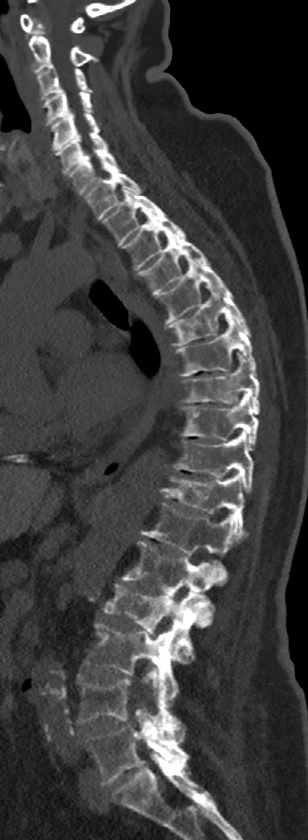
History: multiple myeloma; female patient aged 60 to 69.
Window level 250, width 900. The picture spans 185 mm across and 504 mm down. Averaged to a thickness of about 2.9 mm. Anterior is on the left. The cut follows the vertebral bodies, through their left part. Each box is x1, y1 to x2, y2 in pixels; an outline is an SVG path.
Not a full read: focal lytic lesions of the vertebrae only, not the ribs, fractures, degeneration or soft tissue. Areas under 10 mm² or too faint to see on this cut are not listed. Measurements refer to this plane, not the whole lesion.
Spine CT, sagittal reformat, 80 keV virtual monoenergetic image; unenhanced low-dose dual-energy scan.
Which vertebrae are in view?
The image shows C1 to L5.
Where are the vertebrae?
C1: x1=20 y1=14 x2=85 y2=33; C2: x1=28 y1=36 x2=97 y2=72; C3: x1=36 y1=66 x2=91 y2=99; C4: x1=44 y1=89 x2=91 y2=124; C5: x1=51 y1=113 x2=99 y2=149; C6: x1=56 y1=132 x2=107 y2=173; C7: x1=69 y1=152 x2=117 y2=193; T1: x1=84 y1=170 x2=141 y2=219; T2: x1=103 y1=188 x2=163 y2=244; T3: x1=123 y1=211 x2=184 y2=269; T4: x1=139 y1=235 x2=206 y2=293; T5: x1=158 y1=261 x2=230 y2=322; T6: x1=170 y1=289 x2=248 y2=345; T7: x1=177 y1=319 x2=255 y2=375; T8: x1=184 y1=355 x2=259 y2=413; T9: x1=183 y1=393 x2=259 y2=445; T10: x1=174 y1=432 x2=253 y2=490; T11: x1=161 y1=476 x2=245 y2=536; T12: x1=142 y1=504 x2=245 y2=584; L1: x1=123 y1=542 x2=216 y2=627; L2: x1=103 y1=585 x2=210 y2=663; L3: x1=85 y1=624 x2=177 y2=705; L4: x1=78 y1=669 x2=184 y2=739; L5: x1=87 y1=715 x2=187 y2=782
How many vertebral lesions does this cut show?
14 lytic lesions.
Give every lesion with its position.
Lytic lesion, 6 by 3 mm, at x1=52 y1=100 x2=56 y2=109.
Lytic lesion, 13 by 8 mm, at x1=110 y1=214 x2=125 y2=235.
Lytic lesion, 10 by 9 mm, at x1=134 y1=241 x2=150 y2=256.
Lytic lesion, 12 by 8 mm, at x1=152 y1=268 x2=167 y2=283.
Lytic lesion, 10 by 8 mm, at x1=195 y1=318 x2=208 y2=333.
Lytic lesion, 12 by 9 mm, at x1=201 y1=348 x2=217 y2=366.
Lytic lesion, 11 by 5 mm, at x1=187 y1=380 x2=204 y2=388.
Lytic lesion, 14 by 8 mm, at x1=196 y1=411 x2=209 y2=433.
Lytic lesion, 13 by 9 mm, at x1=217 y1=414 x2=231 y2=435.
Lytic lesion, 14 by 8 mm, at x1=209 y1=448 x2=232 y2=463.
Lytic lesion, 18 by 10 mm, seen as 2 separate areas, of which the first was measured, outline M217 486L225 490L230 496L227 499H222L213 507H203L202 504L209 498L210 494L213 491L212 490Z and x1=185 y1=495 x2=195 y2=499.
Lytic lesion, 21 by 15 mm, at x1=188 y1=521 x2=221 y2=546.
Lytic lesion, 7 by 4 mm, at x1=98 y1=695 x2=108 y2=701.
Lytic lesion, 6 by 3 mm, at x1=115 y1=745 x2=120 y2=752.